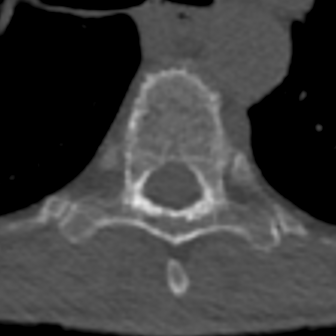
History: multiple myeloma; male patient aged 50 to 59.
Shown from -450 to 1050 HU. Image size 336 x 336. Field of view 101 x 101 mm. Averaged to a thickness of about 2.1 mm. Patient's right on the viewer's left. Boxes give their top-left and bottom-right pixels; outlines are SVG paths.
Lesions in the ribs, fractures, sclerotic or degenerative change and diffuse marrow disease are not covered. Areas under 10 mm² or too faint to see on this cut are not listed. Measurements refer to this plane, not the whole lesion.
Axial CT slice, enlarged on the vertebra, conventional reconstruction; non-contrast, dual-layer spectral CT.
Region: thoracic spine.
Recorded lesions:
No lytic lesion is recorded on this cut.